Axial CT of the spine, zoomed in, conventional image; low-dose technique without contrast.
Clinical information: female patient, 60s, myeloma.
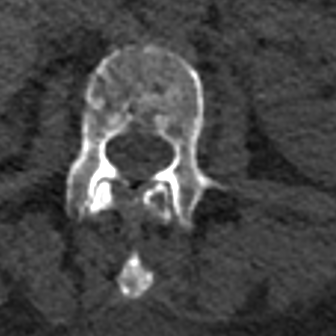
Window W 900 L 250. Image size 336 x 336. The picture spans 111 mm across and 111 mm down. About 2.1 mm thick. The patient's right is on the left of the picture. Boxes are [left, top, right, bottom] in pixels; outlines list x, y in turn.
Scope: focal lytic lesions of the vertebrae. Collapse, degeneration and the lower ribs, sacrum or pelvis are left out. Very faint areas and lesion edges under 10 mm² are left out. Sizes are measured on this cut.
Lumbar spine.
The vertebra's cross-section is at [64, 44, 216, 227].
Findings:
0.4 x 0.3 cm lytic lesion, at [169, 127, 181, 135].
In all, one lytic lesion on this image.